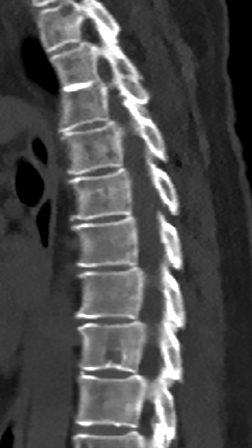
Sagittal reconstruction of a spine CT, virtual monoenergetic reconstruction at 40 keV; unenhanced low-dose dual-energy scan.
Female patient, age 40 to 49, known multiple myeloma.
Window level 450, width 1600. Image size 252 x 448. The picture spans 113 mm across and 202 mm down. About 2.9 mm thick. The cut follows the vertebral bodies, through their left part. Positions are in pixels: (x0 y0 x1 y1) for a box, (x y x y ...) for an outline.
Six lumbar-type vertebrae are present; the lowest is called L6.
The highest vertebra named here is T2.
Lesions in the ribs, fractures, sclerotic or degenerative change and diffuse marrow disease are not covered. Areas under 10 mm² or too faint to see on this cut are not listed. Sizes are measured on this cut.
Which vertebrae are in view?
Levels shown: T2 to T11.
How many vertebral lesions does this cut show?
Four osteolytic lesions.
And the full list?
- 6 x 5 mm osteolytic lesion, at (60 5 72 15).
- 5 x 3 mm osteolytic lesion, at (66 59 72 70).
- 8 x 4 mm osteolytic lesion, at (84 142 94 159).
- 14 x 8 mm osteolytic lesion, at (104 333 122 362).